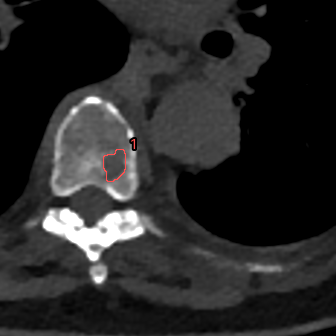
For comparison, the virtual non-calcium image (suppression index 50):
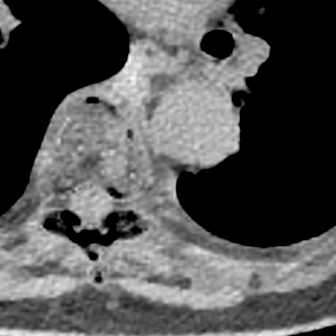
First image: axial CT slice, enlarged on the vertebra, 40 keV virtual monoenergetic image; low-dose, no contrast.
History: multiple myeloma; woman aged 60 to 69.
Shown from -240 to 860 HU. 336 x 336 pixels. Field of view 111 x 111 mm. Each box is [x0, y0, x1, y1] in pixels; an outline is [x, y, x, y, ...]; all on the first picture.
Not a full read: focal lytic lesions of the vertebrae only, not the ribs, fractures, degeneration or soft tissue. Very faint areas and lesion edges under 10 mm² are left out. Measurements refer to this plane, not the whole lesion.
The slice lies in the thoracic spine.
The slice cuts parts of T7 and T8.
Vertebra: [43, 97, 141, 259].
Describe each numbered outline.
1. 1.1 x 0.7 cm lytic lesion, at [104, 150, 124, 180].